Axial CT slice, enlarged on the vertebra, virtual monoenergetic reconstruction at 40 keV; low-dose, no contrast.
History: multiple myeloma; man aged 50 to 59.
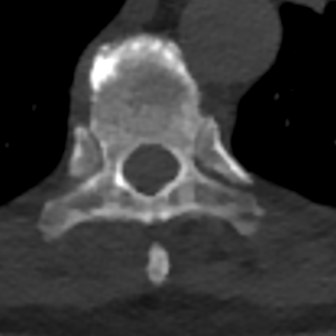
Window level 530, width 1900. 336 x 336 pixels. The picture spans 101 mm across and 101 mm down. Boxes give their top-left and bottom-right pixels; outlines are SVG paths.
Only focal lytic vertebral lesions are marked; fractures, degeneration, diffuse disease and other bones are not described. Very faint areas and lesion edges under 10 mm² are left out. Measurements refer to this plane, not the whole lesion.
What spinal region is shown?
Region: thoracic spine.
The vertebra's cross-section is at x1=38 y1=41 x2=262 y2=236.
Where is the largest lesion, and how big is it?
No lytic lesion is recorded on this cut.